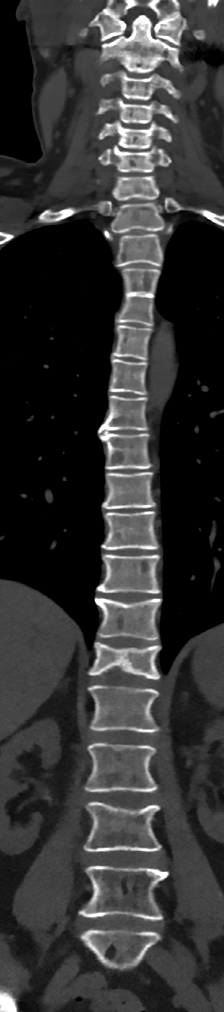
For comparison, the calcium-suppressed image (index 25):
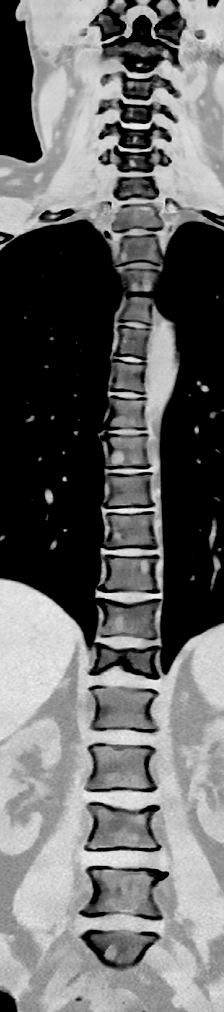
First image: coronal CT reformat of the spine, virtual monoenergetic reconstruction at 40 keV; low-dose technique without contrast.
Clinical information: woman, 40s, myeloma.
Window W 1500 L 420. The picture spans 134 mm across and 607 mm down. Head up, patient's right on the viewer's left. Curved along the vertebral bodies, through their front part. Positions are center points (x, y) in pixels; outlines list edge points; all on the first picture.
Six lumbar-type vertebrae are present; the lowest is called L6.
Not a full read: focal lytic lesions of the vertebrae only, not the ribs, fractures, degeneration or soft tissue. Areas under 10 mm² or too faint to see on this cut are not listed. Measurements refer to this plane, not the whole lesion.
Vertebrae in view: C1 to L6.
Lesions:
| Label | Size on this cut | Position |
|---|---|---|
| focal lytic lesion | 14 x 7 mm | center (135, 49) |
| focal lytic lesion | 4 x 3 mm | center (164, 53) |
| focal lytic lesion | 4 x 3 mm | center (130, 84) |
| focal lytic lesion | 11 x 3 mm | center (124, 252) |
| focal lytic lesion | 8 x 5 mm | center (146, 283) |
| focal lytic lesion | 9 x 7 mm | center (118, 457) |
| focal lytic lesion | 8 x 4 mm | center (144, 566) |
| focal lytic lesion | 7 x 4 mm | center (119, 623) |
| focal lytic lesion | 8 x 4 mm | center (124, 887) |
| focal lytic lesion | 10 x 3 mm | center (135, 886) |
| focal lytic lesion | 9 x 6 mm | center (110, 952) |